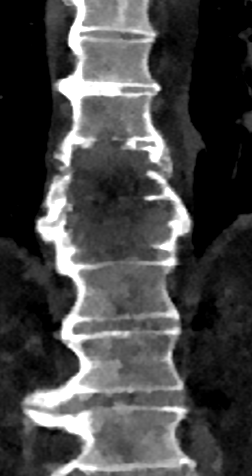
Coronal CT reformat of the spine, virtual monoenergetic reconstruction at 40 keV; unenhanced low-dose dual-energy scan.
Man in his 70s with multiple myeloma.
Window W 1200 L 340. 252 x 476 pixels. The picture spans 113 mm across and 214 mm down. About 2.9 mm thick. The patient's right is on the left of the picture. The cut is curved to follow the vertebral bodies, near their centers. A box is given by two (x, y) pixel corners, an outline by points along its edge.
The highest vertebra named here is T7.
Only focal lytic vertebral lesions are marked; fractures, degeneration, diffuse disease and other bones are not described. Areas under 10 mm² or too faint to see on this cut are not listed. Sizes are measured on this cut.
Levels shown: T7 to L2.
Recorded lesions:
[{"label": "osteolytic lesion", "size": "5.2 x 4.4 cm", "location": "outline (76, 149) (104, 155) (147, 152) (147, 160) (156, 165) (142, 175) (155, 180) (161, 190) (142, 197) (158, 203) (169, 200) (171, 210) (161, 207) (156, 219) (145, 217) (100, 245) (82, 244) (83, 233) (73, 241) (73, 230) (64, 226) (67, 212) (73, 210) (67, 198)"},
{"label": "osteolytic lesion", "size": "1.0 x 0.7 cm", "location": "(109, 298)-(131, 313)"}]